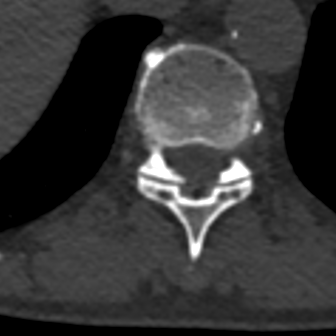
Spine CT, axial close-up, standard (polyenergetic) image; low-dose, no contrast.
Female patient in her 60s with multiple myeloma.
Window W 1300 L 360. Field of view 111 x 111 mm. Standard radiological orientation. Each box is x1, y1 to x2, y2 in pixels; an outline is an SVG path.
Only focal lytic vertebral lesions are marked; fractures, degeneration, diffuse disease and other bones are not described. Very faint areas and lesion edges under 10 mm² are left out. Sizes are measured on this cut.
Region: thoracic spine.
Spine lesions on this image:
No lytic lesion is recorded on this cut.